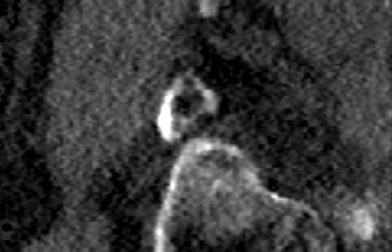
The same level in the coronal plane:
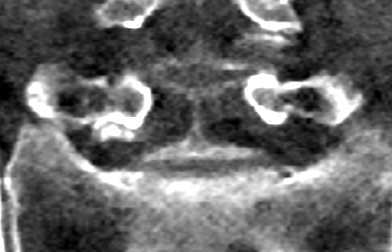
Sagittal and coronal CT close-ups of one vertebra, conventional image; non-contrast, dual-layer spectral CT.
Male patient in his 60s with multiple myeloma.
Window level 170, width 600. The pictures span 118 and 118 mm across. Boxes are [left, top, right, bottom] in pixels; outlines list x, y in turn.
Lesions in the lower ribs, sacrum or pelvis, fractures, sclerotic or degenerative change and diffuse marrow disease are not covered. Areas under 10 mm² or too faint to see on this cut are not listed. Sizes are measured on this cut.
Lumbar spine.
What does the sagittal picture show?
| Label | Size on this cut | Position |
|---|---|---|
| focal osteolytic lesion | 7 mm | [177, 96, 198, 112] |
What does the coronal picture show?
| Finding | Size | Location |
|---|---|---|
| focal osteolytic lesion | 6 mm | [59, 94, 78, 111] |
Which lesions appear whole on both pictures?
The lesion at [177, 96, 198, 112] (sagittal) is the one at [59, 94, 78, 111] (coronal): 6 mm front to back, 6 mm side to side, 5 mm tall.